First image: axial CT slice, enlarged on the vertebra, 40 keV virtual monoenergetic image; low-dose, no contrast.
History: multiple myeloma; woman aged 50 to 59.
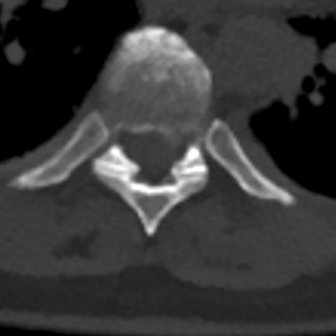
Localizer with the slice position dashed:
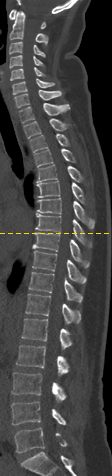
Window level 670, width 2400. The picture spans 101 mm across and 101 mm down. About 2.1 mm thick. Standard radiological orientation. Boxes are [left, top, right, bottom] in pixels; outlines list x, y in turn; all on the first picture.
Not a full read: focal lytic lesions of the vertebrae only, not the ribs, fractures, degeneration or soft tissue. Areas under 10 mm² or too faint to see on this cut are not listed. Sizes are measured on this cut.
Levels in the slice: T8 and T9.
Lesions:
No focal lytic lesion is marked on this image.